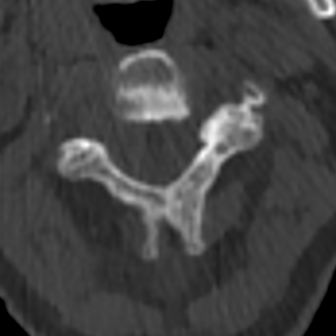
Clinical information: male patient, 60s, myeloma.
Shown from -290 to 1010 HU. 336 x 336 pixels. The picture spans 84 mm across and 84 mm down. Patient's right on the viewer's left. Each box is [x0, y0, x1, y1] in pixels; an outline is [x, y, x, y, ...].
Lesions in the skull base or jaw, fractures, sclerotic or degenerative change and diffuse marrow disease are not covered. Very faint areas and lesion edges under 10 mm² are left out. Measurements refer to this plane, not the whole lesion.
Transverse CT image centered on the spine, 80 keV virtual monoenergetic image; low-dose, no contrast.
The slice cuts parts of C2 and C3.
C2 lies at [59, 50, 266, 258].
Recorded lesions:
No focal lytic lesion is marked on this image.